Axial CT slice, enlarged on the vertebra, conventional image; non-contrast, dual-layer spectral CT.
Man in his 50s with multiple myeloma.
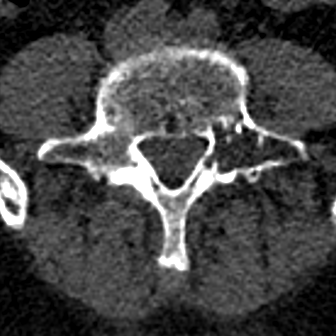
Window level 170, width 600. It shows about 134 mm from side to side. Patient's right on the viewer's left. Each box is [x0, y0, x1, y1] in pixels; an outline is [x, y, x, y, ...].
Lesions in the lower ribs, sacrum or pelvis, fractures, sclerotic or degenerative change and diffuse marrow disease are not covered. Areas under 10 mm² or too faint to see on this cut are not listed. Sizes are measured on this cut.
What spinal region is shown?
Region: lumbar spine.
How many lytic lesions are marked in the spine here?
Two osteolytic lesions.
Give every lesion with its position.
Osteolytic lesion, 8 by 5 mm, at [164, 114, 177, 133].
Osteolytic lesion, 26 by 19 mm, outline [215, 124, 225, 131, 239, 135, 244, 129, 254, 131, 257, 134, 255, 144, 260, 156, 268, 156, 268, 158, 249, 167, 244, 165, 226, 172, 220, 169, 216, 160, 208, 164, 207, 159, 214, 152, 217, 141, 212, 129].